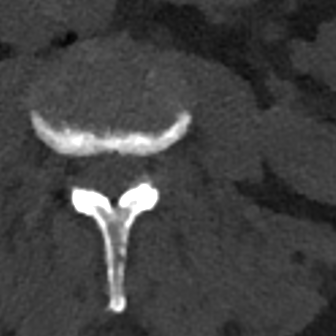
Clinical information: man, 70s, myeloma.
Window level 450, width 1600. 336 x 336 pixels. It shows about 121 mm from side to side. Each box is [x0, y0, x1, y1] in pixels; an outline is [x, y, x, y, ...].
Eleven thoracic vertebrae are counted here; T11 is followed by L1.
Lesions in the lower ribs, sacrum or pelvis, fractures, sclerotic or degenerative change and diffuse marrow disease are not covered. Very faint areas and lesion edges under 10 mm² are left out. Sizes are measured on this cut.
Transverse CT image centered on the spine, monoenergetic 40 keV image; unenhanced low-dose dual-energy scan.
Region: lumbar spine.
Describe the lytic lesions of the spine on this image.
No focal lytic lesion is marked on this image.